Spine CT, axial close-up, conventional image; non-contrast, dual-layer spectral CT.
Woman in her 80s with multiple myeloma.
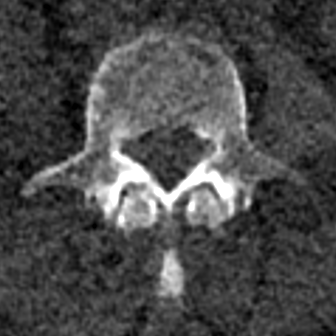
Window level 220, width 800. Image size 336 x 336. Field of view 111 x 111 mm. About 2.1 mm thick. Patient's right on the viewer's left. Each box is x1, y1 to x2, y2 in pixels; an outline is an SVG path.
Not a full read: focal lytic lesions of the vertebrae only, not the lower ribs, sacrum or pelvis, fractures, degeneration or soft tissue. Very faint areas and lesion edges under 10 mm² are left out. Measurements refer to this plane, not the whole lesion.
Region: lumbar spine.
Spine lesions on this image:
7 mm focal lytic lesion, at x1=197 y1=50 x2=216 y2=66.
Summary: one focal lytic lesion.